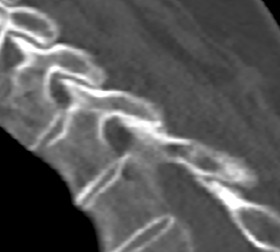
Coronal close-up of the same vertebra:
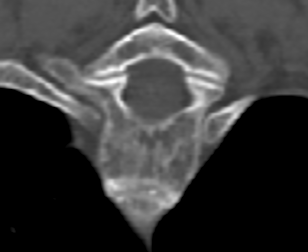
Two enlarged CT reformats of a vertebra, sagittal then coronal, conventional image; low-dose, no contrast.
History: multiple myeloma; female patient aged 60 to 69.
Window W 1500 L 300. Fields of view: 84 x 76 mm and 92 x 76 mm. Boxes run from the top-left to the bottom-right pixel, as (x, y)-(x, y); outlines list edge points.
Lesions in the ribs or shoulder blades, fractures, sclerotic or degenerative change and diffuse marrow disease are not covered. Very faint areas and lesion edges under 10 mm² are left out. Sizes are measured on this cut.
The pictures show the cervical and thoracic spine.
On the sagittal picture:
- 10 x 6 mm osteolytic lesion, outline (75, 153) (80, 153) (89, 160) (95, 169) (80, 186) (76, 184) (76, 171) (82, 164).
- 5 x 3 mm osteolytic lesion, at (200, 157)-(215, 168).
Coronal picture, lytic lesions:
- 10 x 4 mm osteolytic lesion, at (105, 145)-(120, 177).
- 12 x 6 mm osteolytic lesion, at (140, 131)-(179, 151); attenuation near 30 HU.
- 10 x 6 mm osteolytic lesion, outline (188, 152) (191, 154) (191, 160) (184, 169) (184, 181) (180, 182) (173, 177) (175, 168) (172, 161) (178, 158) (185, 164) (185, 155).
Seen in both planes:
Sagittal (74, 153)-(95, 186) matches coronal (105, 145)-(120, 177).